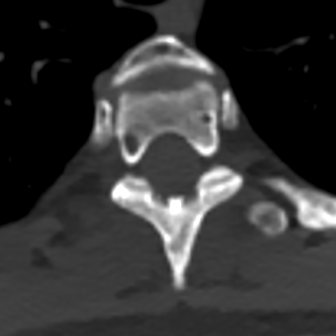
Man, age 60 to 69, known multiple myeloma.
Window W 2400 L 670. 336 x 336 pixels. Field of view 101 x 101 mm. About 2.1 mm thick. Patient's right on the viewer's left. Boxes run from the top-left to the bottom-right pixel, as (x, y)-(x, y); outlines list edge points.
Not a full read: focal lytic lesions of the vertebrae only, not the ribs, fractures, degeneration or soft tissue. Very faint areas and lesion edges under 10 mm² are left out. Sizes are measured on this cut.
Axial CT of the spine, zoomed in, 40 keV virtual monoenergetic image; low-dose, no contrast.
Thoracic spine.
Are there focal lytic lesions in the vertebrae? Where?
0.6 x 0.4 cm lytic lesion, at (125, 133)-(137, 151).
Total: one lytic lesion.